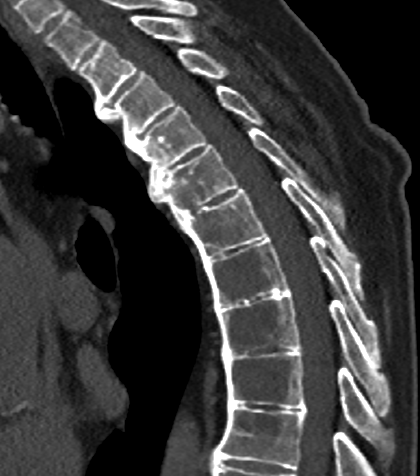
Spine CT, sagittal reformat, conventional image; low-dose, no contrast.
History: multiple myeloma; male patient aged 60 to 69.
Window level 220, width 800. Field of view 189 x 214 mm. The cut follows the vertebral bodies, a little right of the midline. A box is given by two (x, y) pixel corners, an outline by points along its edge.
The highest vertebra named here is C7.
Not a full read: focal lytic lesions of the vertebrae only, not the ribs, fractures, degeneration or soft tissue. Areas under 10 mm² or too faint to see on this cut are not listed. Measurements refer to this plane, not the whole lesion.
Vertebrae in view: C7 to T11.
Spine lesions on this image:
6 x 2 mm focal osteolytic lesion, at (175, 168)-(187, 175).
27 x 21 mm focal osteolytic lesion, in 2 parts (size of the first), outline (266, 301) (272, 301) (276, 306) (276, 324) (281, 330) (276, 345) (259, 344) (243, 347) (241, 344) (232, 343) (229, 338) (229, 319) (234, 310) (250, 308) and outline (249, 249) (254, 249) (259, 254) (261, 262) (259, 268) (270, 283) (252, 295) (229, 299) (216, 281) (214, 266).
29 x 20 mm focal osteolytic lesion, outline (269, 358) (289, 361) (287, 395) (283, 401) (245, 399) (236, 391) (232, 379) (234, 361).
14 x 10 mm focal osteolytic lesion, at (254, 414)-(281, 435).